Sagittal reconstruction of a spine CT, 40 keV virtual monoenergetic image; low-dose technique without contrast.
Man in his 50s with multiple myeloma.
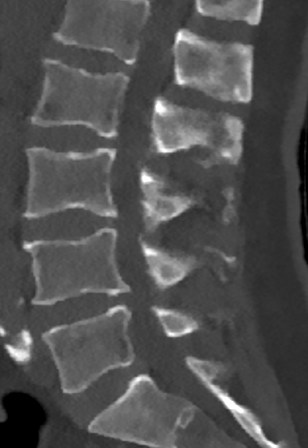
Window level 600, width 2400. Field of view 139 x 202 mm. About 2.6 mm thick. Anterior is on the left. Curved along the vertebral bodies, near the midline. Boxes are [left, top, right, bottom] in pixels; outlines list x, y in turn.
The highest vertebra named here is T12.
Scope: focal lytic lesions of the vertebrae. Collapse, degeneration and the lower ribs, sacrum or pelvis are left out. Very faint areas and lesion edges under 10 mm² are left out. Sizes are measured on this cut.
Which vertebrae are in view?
Vertebrae in view: T12 to L5.
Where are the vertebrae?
T12: [194, 0, 262, 24]; L1: [53, 0, 252, 102]; L2: [31, 59, 242, 161]; L3: [24, 149, 232, 231]; L4: [24, 229, 234, 304]; L5: [43, 306, 195, 392]
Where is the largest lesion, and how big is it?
Focal lytic lesion, 8 x 5 mm, at [45, 103, 56, 119].